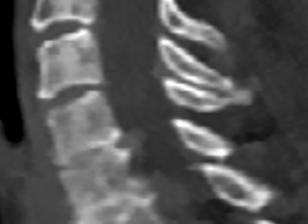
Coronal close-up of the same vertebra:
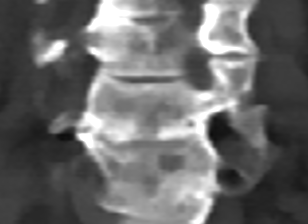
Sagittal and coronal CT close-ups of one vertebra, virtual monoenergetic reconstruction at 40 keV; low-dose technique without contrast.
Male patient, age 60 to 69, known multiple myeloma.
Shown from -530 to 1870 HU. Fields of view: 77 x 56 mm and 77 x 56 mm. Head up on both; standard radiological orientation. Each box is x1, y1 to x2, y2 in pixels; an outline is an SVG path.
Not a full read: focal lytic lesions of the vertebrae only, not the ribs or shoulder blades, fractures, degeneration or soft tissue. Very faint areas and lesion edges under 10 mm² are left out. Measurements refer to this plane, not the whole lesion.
Cervical spine.
Centered on C5. Neighbors in view: C3, C4, C6 and C7.
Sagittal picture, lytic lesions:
No lytic lesion is recorded on this cut.
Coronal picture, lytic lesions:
6 x 4 mm focal lytic lesion, at x1=158 y1=155 x2=180 y2=169.